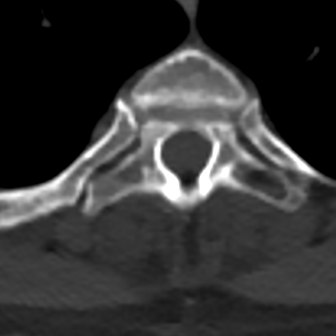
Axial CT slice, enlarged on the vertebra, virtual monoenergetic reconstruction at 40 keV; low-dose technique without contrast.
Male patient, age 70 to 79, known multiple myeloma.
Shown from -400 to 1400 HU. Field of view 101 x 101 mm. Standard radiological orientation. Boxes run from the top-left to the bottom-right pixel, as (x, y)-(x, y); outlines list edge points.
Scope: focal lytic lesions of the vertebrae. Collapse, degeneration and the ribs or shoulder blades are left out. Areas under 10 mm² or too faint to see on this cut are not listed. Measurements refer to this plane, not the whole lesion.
Region: thoracic spine.
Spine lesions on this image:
No lytic lesion is recorded on this cut.